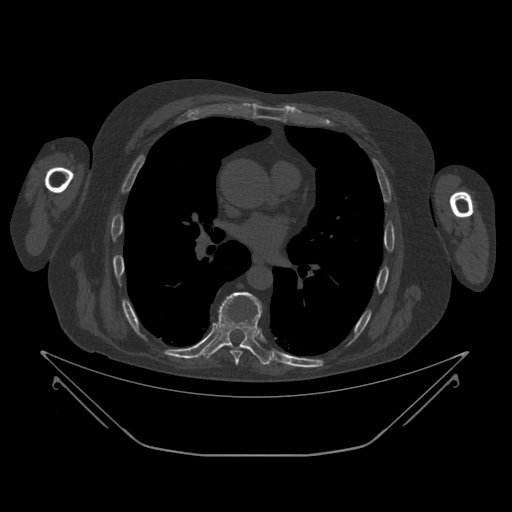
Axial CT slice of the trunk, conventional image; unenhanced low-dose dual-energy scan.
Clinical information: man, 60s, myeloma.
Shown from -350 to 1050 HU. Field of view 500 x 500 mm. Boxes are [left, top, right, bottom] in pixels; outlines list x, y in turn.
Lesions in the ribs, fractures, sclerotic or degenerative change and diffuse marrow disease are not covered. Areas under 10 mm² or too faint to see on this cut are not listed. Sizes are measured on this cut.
Thoracic spine.
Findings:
- Focal osteolytic lesion, 31 x 28 mm, outline [238, 296, 246, 296, 256, 306, 257, 313, 251, 319, 251, 324, 249, 324, 246, 318, 236, 323, 231, 320, 230, 316, 228, 315, 227, 310, 229, 307, 227, 305, 229, 305, 234, 298].